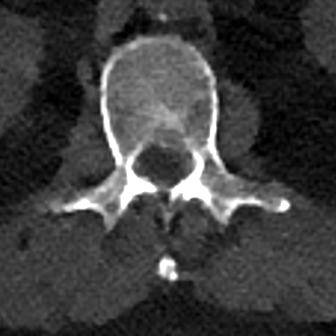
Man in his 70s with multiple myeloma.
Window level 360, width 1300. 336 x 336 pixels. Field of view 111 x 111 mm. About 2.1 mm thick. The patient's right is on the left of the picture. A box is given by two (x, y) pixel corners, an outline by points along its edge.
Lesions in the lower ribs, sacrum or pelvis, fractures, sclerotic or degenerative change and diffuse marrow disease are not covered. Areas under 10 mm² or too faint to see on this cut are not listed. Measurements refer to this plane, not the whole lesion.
Axial CT slice, enlarged on the vertebra, virtual monoenergetic reconstruction at 40 keV; non-contrast, dual-layer spectral CT.
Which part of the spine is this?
The slice lies in the lumbar spine.
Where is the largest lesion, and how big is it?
No lytic lesion is recorded on this cut.